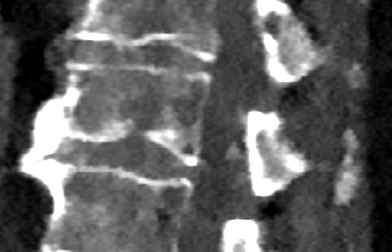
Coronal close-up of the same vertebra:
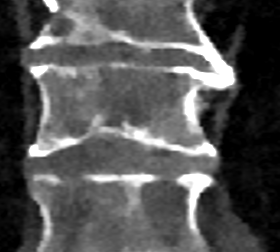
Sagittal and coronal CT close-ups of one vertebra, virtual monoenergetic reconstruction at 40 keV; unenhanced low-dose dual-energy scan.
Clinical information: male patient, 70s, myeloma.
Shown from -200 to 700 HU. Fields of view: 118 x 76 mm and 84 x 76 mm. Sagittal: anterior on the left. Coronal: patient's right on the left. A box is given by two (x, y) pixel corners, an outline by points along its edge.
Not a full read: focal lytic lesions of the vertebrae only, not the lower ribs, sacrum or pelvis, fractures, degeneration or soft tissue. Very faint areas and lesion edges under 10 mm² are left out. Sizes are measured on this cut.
Region: thoracic and lumbar spine.
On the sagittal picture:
- Focal lytic lesion, 12 x 9 mm, at (129, 89)-(160, 129).
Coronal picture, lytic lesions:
Focal lytic lesion, 8 x 6 mm, at (50, 13)-(71, 36).
Focal lytic lesion, 8 x 2 mm, at (65, 121)-(91, 128).
Focal lytic lesion, 16 x 11 mm, at (102, 85)-(146, 125).
Focal lytic lesion, partly visible, outline (74, 199) (87, 202) (83, 206) (89, 208) (89, 211) (82, 219) (81, 225) (73, 231) (75, 244) (69, 251) (64, 251) (66, 236) (57, 229) (50, 212) (59, 208) (55, 205) (69, 205).
Focal lytic lesion, 20 x 12 mm, at (145, 181)-(185, 246).
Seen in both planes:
The lesion at (129, 89)-(160, 129) (sagittal) is the one at (102, 85)-(146, 125) (coronal): 9 mm front to back, 13 mm side to side, 12 mm tall.